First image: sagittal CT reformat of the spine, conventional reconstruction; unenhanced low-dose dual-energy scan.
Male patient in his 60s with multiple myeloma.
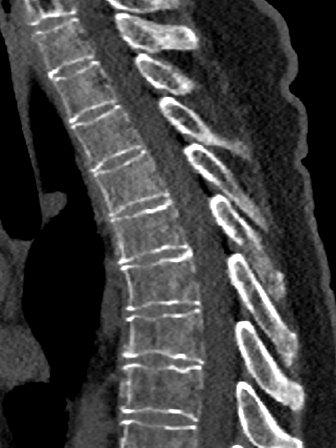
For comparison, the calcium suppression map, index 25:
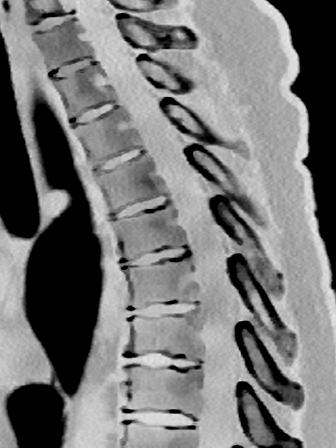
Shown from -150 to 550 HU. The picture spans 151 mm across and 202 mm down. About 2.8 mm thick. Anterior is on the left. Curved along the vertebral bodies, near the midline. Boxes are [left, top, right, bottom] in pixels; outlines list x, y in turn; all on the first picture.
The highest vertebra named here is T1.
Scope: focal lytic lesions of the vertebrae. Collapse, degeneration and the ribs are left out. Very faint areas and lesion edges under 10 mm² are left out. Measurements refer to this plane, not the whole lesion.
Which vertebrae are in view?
Levels shown: T1 to T10.
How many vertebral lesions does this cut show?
Two focal osteolytic lesions.
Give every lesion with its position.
- Partly shown focal osteolytic lesion, at [40, 0, 52, 10].
- Partly shown focal osteolytic lesion, at [59, 0, 74, 11].